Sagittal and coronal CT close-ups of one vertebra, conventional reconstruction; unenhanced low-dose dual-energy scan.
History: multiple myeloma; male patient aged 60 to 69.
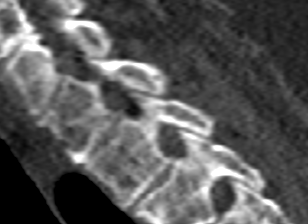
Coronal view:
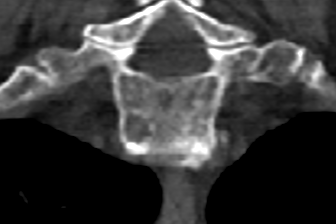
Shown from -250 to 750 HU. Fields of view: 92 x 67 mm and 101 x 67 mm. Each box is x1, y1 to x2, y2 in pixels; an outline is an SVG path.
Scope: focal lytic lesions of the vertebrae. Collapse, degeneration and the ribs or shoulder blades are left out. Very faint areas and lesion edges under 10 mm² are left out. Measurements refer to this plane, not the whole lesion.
Cervical and thoracic spine.
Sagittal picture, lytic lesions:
Partly shown osteolytic lesion, at x1=0 y1=16 x2=15 y2=33.
9 by 7 mm osteolytic lesion, at x1=62 y1=125 x2=87 y2=149.
6 by 4 mm osteolytic lesion, at x1=117 y1=175 x2=136 y2=188.
Partly shown osteolytic lesion, at x1=173 y1=207 x2=194 y2=223.
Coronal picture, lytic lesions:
- 9 by 7 mm osteolytic lesion, at x1=123 y1=115 x2=151 y2=139.
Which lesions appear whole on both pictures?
The lesion at x1=62 y1=125 x2=87 y2=149 (sagittal) is the one at x1=123 y1=115 x2=151 y2=139 (coronal).